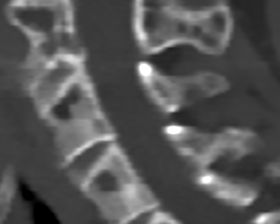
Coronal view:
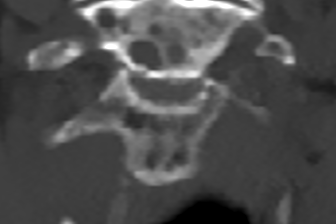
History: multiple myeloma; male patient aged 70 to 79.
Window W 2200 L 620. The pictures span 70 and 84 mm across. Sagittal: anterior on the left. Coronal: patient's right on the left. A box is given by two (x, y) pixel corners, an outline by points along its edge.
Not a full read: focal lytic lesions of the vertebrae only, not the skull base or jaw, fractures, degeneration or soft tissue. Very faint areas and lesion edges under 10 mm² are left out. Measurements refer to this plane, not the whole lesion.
Two enlarged CT reformats of a vertebra, sagittal then coronal, monoenergetic 40 keV image; low-dose, no contrast.
Region: cervical spine.
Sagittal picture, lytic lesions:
- Focal lytic lesion, 17 by 8 mm, outline (20, 9) (50, 10) (53, 15) (51, 30) (67, 33) (74, 48) (62, 48) (49, 56) (44, 54) (42, 44) (46, 38) (45, 31) (36, 25) (24, 24) (18, 16).
- Focal lytic lesion, 8 by 4 mm, outline (72, 90) (78, 95) (76, 102) (68, 107) (68, 119) (59, 120) (54, 115) (54, 108).
- Focal lytic lesion, 5 by 4 mm, at (97, 170)-(115, 190).
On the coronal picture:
- Focal lytic lesion, 9 by 6 mm, seen as 2 separate areas, of which the first was measured, (131, 39)-(161, 69) and (100, 9)-(126, 30).
- Focal lytic lesion, 22 by 8 mm, outline (205, 104) (208, 108) (201, 114) (191, 134) (182, 134) (171, 127) (156, 132) (147, 127) (131, 129) (123, 125) (123, 116) (129, 107) (179, 125) (185, 117) (198, 112).
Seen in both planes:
Sagittal (54, 90)-(78, 120) matches coronal (123, 104)-(208, 134); AP 6 mm, transverse 21 mm, craniocaudal 8 mm.